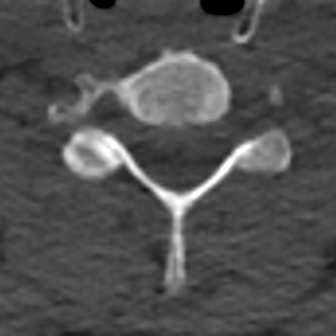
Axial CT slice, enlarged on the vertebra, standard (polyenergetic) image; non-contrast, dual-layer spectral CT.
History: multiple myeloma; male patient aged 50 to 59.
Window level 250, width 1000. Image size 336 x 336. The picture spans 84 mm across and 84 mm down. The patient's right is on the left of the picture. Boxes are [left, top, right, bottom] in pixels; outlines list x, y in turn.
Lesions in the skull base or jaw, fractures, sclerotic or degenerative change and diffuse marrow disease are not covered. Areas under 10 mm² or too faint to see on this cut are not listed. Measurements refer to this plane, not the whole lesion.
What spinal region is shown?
The slice lies in the cervical spine.
The slice cuts parts of C5 and C6.
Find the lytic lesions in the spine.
No lytic lesion is recorded on this cut.